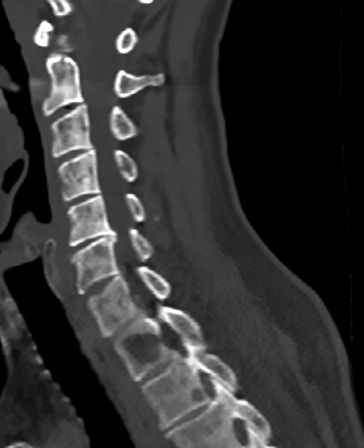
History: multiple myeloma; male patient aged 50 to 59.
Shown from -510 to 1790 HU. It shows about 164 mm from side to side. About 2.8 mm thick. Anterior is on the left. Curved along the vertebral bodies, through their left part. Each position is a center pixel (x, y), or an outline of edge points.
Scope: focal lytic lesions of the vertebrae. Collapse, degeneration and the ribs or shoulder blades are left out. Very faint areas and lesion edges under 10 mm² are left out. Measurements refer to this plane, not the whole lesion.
Sagittal reconstruction of a spine CT, 40 keV virtual monoenergetic image; low-dose technique without contrast.
Vertebrae in view: C1 to T4.
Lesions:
Lytic lesion, 5 mm, at center (63, 126).
Lytic lesion, 4 mm, at center (97, 250).
Lytic lesion, 16 mm, at center (141, 348).
Lytic lesion, 6 mm, at center (197, 394).